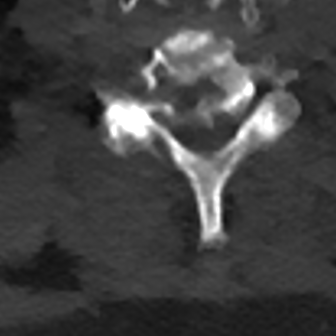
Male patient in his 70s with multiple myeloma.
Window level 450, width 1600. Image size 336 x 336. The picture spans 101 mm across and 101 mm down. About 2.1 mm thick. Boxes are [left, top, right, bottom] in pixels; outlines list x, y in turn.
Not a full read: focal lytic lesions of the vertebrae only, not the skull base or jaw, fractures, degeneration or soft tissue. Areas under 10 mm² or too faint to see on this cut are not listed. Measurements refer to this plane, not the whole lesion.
Axial CT slice, enlarged on the vertebra, virtual monoenergetic reconstruction at 40 keV; non-contrast, dual-layer spectral CT.
Cervical spine.
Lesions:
Focal lytic lesion, 22 by 12 mm, outline [159, 64, 179, 86, 191, 86, 198, 80, 209, 79, 225, 90, 225, 94, 222, 97, 205, 95, 191, 108, 179, 111, 170, 102, 152, 97, 158, 84, 155, 68].